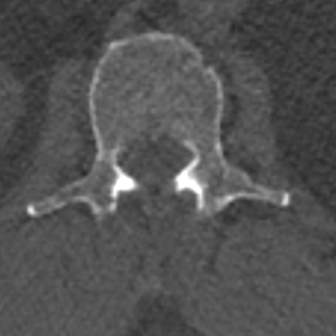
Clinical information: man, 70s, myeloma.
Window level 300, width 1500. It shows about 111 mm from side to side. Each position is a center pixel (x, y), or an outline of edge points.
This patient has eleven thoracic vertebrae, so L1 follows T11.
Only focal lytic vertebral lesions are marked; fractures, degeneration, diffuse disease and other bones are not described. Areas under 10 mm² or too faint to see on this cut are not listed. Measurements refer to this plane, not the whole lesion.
Axial CT of the spine, zoomed in, standard (polyenergetic) image; non-contrast, dual-layer spectral CT.
Lumbar spine.
Spine lesions on this image:
No focal lytic lesion is marked on this image.